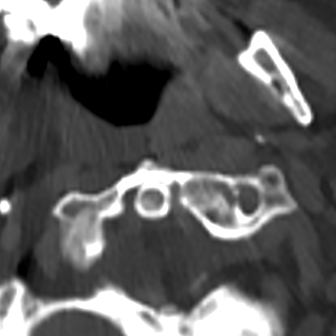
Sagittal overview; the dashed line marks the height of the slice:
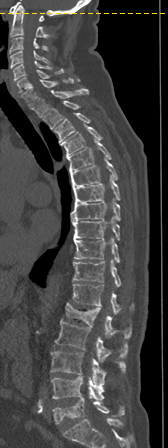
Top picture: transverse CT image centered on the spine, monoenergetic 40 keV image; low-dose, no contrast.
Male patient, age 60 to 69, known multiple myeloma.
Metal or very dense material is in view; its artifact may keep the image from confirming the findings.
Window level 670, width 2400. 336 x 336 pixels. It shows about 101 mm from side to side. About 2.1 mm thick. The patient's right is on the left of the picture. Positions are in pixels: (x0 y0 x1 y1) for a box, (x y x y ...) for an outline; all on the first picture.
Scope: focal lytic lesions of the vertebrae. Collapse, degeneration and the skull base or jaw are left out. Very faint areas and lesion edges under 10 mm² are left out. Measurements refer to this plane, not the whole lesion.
Levels in the slice: C1 and C2.
C1 lies at (53 162 296 267).
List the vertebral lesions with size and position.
No focal lytic lesion is marked on this image.